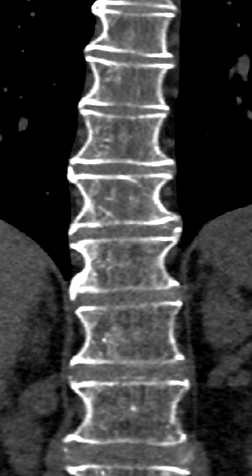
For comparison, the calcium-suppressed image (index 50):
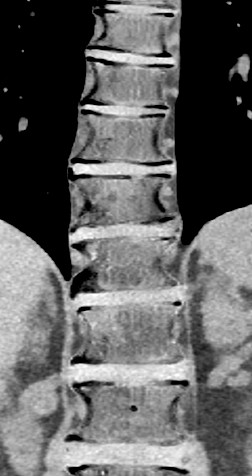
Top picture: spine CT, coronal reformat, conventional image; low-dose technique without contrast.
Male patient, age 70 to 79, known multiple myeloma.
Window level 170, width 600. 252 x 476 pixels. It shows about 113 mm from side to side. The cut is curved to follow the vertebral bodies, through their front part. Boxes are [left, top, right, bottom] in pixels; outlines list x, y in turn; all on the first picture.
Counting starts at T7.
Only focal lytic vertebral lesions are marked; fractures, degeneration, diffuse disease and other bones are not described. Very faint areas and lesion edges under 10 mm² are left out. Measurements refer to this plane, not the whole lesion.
Levels shown: T7 to L3.
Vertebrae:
T7: [95, 0, 174, 8]
T8: [86, 9, 172, 56]
T9: [79, 57, 172, 108]
T10: [71, 110, 172, 165]
T11: [68, 172, 176, 232]
T12: [71, 231, 179, 298]
L1: [71, 302, 183, 364]
L2: [64, 380, 189, 444]
L3: [68, 465, 189, 475]
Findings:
Focal lytic lesion, 10 x 8 mm, outline [119, 19, 126, 22, 126, 35, 120, 41, 116, 41, 109, 35, 108, 30]; mean about 60 HU. 8 x 5 mm focal lytic lesion, at [126, 247, 143, 257].
Total: two focal lytic lesions. Largest: 10 x 8 mm.